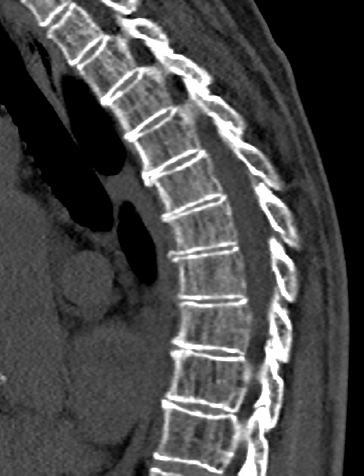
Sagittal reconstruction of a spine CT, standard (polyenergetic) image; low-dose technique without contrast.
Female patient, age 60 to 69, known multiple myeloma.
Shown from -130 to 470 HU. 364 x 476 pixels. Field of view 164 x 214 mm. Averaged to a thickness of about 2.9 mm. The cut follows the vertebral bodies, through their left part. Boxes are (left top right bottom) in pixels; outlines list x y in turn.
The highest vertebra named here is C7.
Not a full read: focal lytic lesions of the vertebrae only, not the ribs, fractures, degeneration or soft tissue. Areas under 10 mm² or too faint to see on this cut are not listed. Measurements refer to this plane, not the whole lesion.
Levels shown: C7 to T11.
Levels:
C7: (21 0 68 25); T1: (47 0 137 63); T2: (77 19 167 103); T3: (105 45 209 136); T4: (130 79 243 172); T5: (142 125 280 214); T6: (162 184 300 253); T7: (174 239 297 300); T8: (173 296 291 361); T9: (167 344 282 428); T10: (153 401 267 475); T11: (149 467 249 475)
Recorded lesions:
Lytic lesion, 10 mm, seen as 2 separate areas, of which the first was measured, (97 72 108 92) and (107 50 124 59).
Lytic lesion, 9 mm, at (158 141 169 158).
Lytic lesion, 7 mm, at (231 254 239 268).
Lytic lesion, 8 mm, at (187 327 202 341).
Lytic lesion, 9 mm, at (194 376 204 395).
Lytic lesion, 10 mm, at (210 361 223 382).
Lytic lesion, 14 mm, seen as 2 separate areas, of which the first was measured, (211 418 232 449) and (190 423 207 458).